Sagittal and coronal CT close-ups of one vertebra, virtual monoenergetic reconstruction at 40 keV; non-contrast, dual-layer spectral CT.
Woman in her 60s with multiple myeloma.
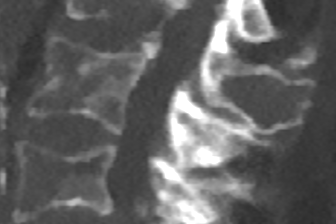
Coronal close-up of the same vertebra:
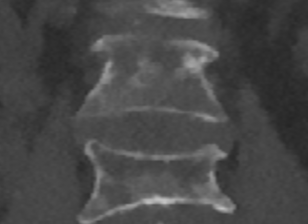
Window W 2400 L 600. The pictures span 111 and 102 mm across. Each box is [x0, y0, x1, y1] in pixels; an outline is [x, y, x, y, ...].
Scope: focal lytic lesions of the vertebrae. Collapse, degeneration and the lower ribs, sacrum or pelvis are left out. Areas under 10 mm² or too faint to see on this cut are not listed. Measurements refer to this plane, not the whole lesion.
The pictures show the lumbar spine.
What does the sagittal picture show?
7 mm focal osteolytic lesion, at [64, 53, 80, 73].
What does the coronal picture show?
9 mm focal osteolytic lesion, at [114, 46, 133, 71].
8 mm focal osteolytic lesion, at [158, 50, 180, 70].
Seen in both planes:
The lesion at [64, 53, 80, 73] (sagittal) is the one at [158, 50, 180, 70] (coronal): 5 mm front to back, 7 mm side to side, 7 mm tall.